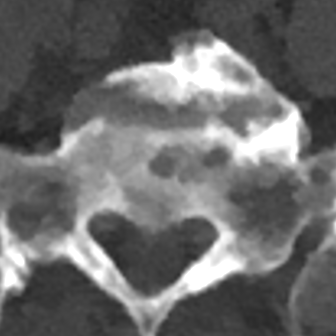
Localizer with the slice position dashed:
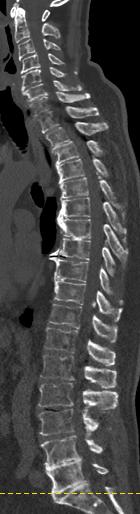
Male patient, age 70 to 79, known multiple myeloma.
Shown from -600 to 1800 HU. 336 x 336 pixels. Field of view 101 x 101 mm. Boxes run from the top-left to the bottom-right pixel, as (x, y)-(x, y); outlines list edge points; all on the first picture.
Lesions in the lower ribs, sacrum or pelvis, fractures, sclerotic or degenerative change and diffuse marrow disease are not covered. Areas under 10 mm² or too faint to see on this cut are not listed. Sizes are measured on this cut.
First image: transverse CT image centered on the spine, 40 keV virtual monoenergetic image; low-dose, no contrast.
This is L5.
Lesions:
No lytic lesion was outlined on this cut.